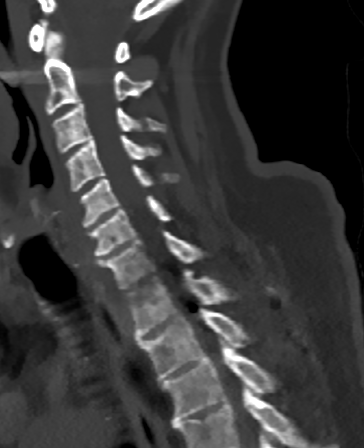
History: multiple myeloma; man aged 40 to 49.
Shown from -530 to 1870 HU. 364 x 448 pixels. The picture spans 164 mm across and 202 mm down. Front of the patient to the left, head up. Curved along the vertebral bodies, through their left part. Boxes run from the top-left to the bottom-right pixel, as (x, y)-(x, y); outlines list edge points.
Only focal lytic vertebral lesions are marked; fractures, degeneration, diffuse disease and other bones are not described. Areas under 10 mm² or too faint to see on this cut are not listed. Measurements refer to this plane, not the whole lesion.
Sagittal reconstruction of a spine CT, virtual monoenergetic reconstruction at 40 keV; low-dose technique without contrast.
Vertebrae in view: C1 to T4.
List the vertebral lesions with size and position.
[{"label": "lytic lesion", "size": "7 mm", "location": "(51, 71)-(62, 84)"},
{"label": "lytic lesion", "size": "6 mm", "location": "(53, 92)-(61, 103)"},
{"label": "lytic lesion", "size": "7 mm", "location": "(159, 345)-(174, 355)"},
{"label": "lytic lesion", "size": "6 mm", "location": "(201, 428)-(208, 439)"}]